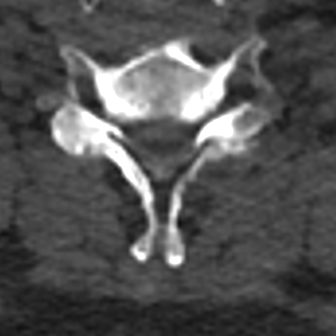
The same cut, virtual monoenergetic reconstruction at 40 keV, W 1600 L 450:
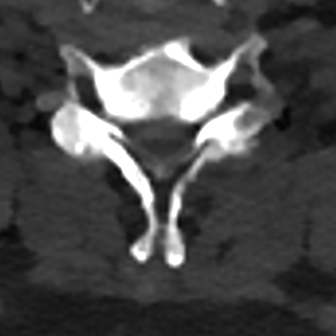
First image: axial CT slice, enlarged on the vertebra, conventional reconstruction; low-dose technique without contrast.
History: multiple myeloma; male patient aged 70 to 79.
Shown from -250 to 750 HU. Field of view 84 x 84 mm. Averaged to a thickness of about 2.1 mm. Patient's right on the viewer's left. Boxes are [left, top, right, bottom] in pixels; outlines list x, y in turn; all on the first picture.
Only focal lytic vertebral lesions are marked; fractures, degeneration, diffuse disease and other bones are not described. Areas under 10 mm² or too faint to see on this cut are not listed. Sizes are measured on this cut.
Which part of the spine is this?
The slice lies in the cervical spine.
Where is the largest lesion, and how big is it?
No lytic lesion was outlined on this cut.